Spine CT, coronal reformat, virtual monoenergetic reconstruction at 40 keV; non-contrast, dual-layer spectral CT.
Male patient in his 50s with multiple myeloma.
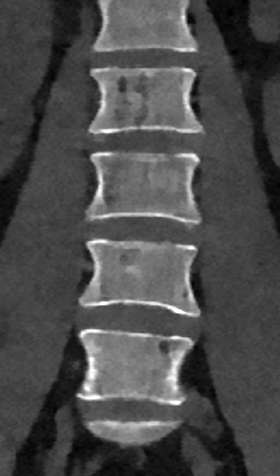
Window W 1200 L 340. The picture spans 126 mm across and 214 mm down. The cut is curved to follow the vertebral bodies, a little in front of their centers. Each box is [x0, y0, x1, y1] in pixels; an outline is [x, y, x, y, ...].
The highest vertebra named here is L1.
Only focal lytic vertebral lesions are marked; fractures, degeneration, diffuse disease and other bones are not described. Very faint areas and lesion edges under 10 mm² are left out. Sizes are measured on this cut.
Vertebrae in view: L1 to L5.
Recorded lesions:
0.7 x 0.4 cm lytic lesion, at [118, 77, 127, 92]. 1.9 x 0.5 cm lytic lesion, at [105, 164, 117, 206]. 0.6 x 0.5 cm lytic lesion, at [159, 342, 169, 352].
Total: three lytic lesions. The largest measures 1.9 x 0.5 cm.